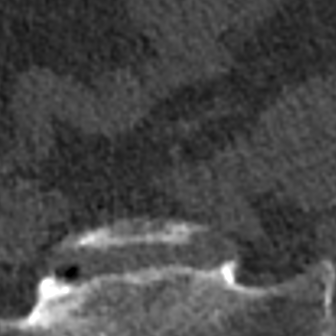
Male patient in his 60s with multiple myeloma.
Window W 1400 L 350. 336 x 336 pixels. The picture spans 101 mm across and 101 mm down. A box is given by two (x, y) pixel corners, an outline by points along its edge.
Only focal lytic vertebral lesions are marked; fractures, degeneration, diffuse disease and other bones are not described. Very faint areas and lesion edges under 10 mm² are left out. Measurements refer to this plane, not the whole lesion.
Spine CT, axial close-up, standard (polyenergetic) image; unenhanced low-dose dual-energy scan.
Lumbar spine.
Vertebra: (73, 219)-(196, 247).
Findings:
No lytic lesion is recorded on this cut.